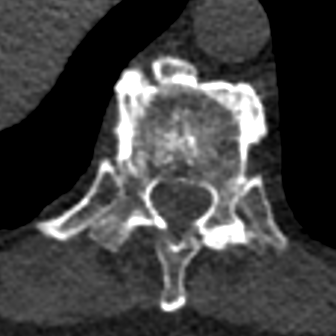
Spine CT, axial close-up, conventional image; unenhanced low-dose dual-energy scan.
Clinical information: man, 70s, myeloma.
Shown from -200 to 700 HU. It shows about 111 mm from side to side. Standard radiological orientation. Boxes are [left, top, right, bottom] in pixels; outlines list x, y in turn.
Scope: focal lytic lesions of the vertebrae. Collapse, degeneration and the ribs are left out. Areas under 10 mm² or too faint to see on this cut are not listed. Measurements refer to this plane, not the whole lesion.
Region: thoracic spine.
Levels in the slice: T10 and T11.
Vertebra: [90, 57, 266, 248].
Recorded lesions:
- 1.2 x 0.5 cm focal osteolytic lesion, at [123, 178, 138, 212].
- 2.6 x 0.8 cm focal osteolytic lesion, outline [181, 95, 203, 95, 227, 110, 230, 118, 222, 121, 204, 115, 200, 109, 180, 106, 169, 114, 163, 115, 152, 104, 157, 98, 177, 98].
- 0.6 x 0.4 cm focal osteolytic lesion, at [217, 140, 234, 153].